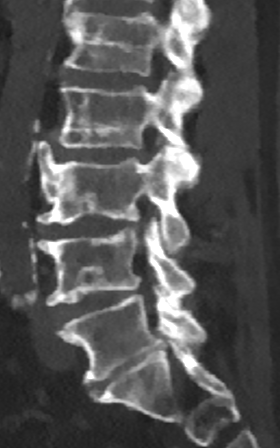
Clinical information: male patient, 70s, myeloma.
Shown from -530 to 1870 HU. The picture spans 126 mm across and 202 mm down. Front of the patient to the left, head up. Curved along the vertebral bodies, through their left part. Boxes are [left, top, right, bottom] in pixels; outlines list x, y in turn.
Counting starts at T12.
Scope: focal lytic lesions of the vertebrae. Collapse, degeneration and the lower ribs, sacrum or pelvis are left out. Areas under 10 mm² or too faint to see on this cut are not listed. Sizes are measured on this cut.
Sagittal reconstruction of a spine CT, 40 keV virtual monoenergetic image; low-dose, no contrast.
Levels shown: T12 to L5.
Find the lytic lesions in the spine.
| Finding | Size | Location |
|---|---|---|
| focal lytic lesion | 7 by 5 mm | [77, 52, 91, 64] |
| focal lytic lesion | 10 by 6 mm | [70, 93, 82, 113] |
| focal lytic lesion | 23 by 15 mm | [62, 242, 112, 276] |